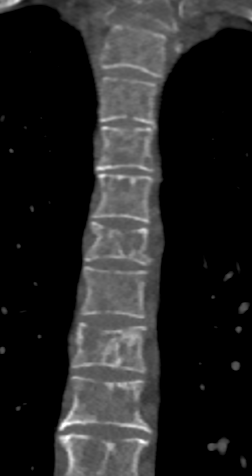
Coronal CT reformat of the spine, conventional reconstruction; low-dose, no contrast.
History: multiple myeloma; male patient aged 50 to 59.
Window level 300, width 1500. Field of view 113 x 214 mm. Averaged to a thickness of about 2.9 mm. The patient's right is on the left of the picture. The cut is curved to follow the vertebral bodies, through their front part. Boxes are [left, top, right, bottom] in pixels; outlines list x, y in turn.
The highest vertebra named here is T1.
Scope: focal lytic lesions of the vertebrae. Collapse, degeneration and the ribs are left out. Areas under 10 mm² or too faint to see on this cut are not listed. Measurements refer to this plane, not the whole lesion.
Vertebrae in view: T1 to T10.
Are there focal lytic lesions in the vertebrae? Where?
[{"label": "osteolytic lesion", "size": "partly shown", "location": "in 4 parts, outline [79, 0, 125, 0, 136, 6, 160, 0, 171, 4, 175, 13, 169, 23, 149, 12, 136, 9, 128, 11, 126, 16, 110, 18, 109, 16, 116, 10, 116, 1, 112, 5, 101, 7, 97, 10, 102, 12, 99, 17, 109, 26, 105, 39, 111, 37, 112, 44, 106, 41, 99, 57, 94, 58, 90, 52, 94, 46, 92, 32, 82, 30, 79, 26, 79, 18, 86, 15, 91, 7, 86, 1], [164, 39, 178, 72], [136, 19, 169, 34] and [110, 52, 119, 61]", "density": "about 10 HU inside"},
{"label": "osteolytic lesion", "size": "1.1 x 0.5 cm", "location": "in 2 parts (size of the first), [113, 153, 136, 163] and [112, 136, 130, 147]"},
{"label": "osteolytic lesion", "size": "0.6 x 0.5 cm", "location": "[116, 180, 128, 190]"},
{"label": "osteolytic lesion", "size": "0.8 x 0.3 cm", "location": "[95, 247, 111, 254]"},
{"label": "osteolytic lesion", "size": "1.1 x 0.8 cm", "location": "[120, 233, 141, 253]", "density": "about 100 HU inside"},
{"label": "osteolytic lesion", "size": "0.6 x 0.5 cm", "location": "[96, 299, 109, 310]"},
{"label": "osteolytic lesion", "size": "1.5 x 1.2 cm", "location": "in 2 parts (size of the first), outline [88, 326, 96, 327, 100, 335, 111, 336, 109, 338, 100, 338, 96, 340, 95, 348, 91, 351, 91, 353, 95, 355, 90, 359, 88, 359, 88, 351, 83, 346, 83, 331] and [119, 343, 126, 354]", "density": "about 70 HU inside"},
{"label": "osteolytic lesion", "size": "1.3 x 0.8 cm", "location": "in 3 parts (size of the first), [79, 383, 104, 401], [125, 401, 135, 412] and [114, 390, 124, 398]", "density": "about 90 HU inside"},
{"label": "osteolytic lesion", "size": "1.6 x 1.0 cm", "location": "in 2 parts (size of the first), [81, 440, 104, 473] and [105, 456, 119, 475]", "density": "about 60 HU inside"}]